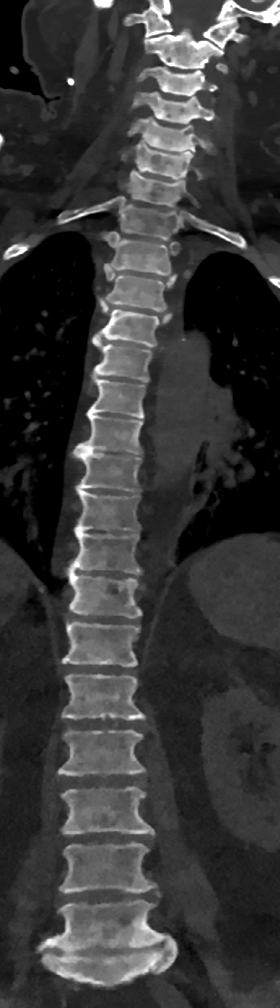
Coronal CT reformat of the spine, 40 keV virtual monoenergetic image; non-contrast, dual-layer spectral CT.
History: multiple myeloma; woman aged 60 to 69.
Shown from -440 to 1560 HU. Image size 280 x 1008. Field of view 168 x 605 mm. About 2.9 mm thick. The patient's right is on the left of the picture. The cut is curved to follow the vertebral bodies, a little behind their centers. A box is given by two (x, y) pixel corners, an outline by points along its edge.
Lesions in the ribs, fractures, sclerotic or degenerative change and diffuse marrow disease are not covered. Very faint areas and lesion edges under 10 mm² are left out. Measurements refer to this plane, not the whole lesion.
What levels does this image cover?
The image shows C1 to L5.
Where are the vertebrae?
C1: (124, 7)-(245, 47)
C2: (143, 33)-(227, 72)
C3: (139, 67)-(216, 95)
C4: (133, 92)-(215, 123)
C5: (127, 117)-(212, 151)
C6: (121, 140)-(203, 179)
C7: (120, 170)-(197, 206)
T1: (119, 204)-(179, 240)
T2: (112, 239)-(171, 274)
T3: (107, 275)-(167, 310)
T4: (100, 310)-(158, 346)
T5: (94, 345)-(150, 380)
T6: (88, 379)-(145, 418)
T7: (75, 415)-(142, 453)
T8: (73, 451)-(141, 490)
T9: (75, 490)-(139, 530)
T10: (70, 532)-(139, 572)
T11: (68, 572)-(141, 618)
T12: (62, 622)-(139, 666)
L1: (61, 674)-(144, 719)
L2: (59, 730)-(144, 775)
L3: (61, 787)-(154, 834)
L4: (59, 843)-(157, 892)
L5: (44, 900)-(166, 949)
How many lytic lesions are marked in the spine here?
Eleven focal osteolytic lesions.
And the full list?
0.6 x 0.3 cm focal osteolytic lesion, at (184, 129)-(192, 134).
0.6 x 0.5 cm focal osteolytic lesion, at (151, 155)-(160, 162).
1.0 x 0.5 cm focal osteolytic lesion, in 2 parts (size of the first), (168, 216)-(175, 231) and (155, 217)-(163, 225).
0.4 x 0.3 cm focal osteolytic lesion, at (120, 521)-(126, 526).
0.5 x 0.3 cm focal osteolytic lesion, at (86, 538)-(93, 542).
0.5 x 0.3 cm focal osteolytic lesion, at (127, 546)-(131, 553).
0.7 x 0.6 cm focal osteolytic lesion, at (107, 584)-(118, 593).
0.5 x 0.3 cm focal osteolytic lesion, at (119, 653)-(126, 657).
0.7 x 0.4 cm focal osteolytic lesion, at (119, 737)-(125, 748).
0.5 x 0.2 cm focal osteolytic lesion, at (75, 856)-(82, 861).
0.8 x 0.6 cm focal osteolytic lesion, at (119, 916)-(131, 926).